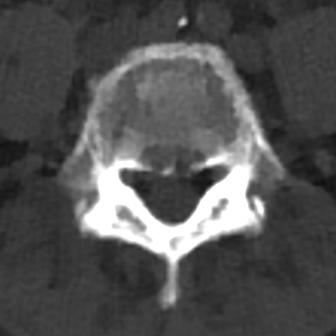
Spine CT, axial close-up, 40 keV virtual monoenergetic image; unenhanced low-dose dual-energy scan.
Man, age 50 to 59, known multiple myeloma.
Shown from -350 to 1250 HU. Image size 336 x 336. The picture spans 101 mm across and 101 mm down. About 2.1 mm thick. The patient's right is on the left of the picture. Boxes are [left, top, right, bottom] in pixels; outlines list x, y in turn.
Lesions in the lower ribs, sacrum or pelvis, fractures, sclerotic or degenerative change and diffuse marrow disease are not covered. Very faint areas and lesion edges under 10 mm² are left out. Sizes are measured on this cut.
Lumbar spine.
Vertebra: [60, 43, 284, 304].
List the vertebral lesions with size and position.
18 by 9 mm osteolytic lesion, at [145, 144, 205, 173].
Summary: one osteolytic lesion.